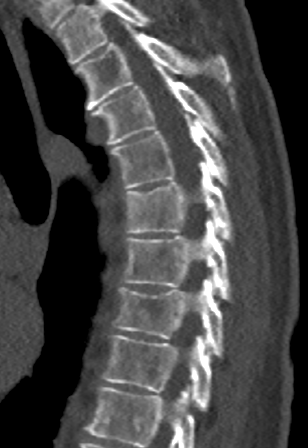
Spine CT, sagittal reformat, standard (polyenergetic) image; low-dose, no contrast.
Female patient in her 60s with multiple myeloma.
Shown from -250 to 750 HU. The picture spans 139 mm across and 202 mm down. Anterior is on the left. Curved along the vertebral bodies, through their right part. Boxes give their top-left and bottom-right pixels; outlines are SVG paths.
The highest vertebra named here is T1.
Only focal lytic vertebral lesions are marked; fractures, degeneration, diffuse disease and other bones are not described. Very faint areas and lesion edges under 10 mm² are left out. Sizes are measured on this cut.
Vertebrae in view: T1 to T10.
Vertebrae:
T1: x1=36 y1=0 x2=71 y2=26; T2: x1=55 y1=0 x2=148 y2=63; T3: x1=75 y1=28 x2=230 y2=108; T4: x1=94 y1=65 x2=217 y2=144; T5: x1=111 y1=121 x2=227 y2=187; T6: x1=125 y1=163 x2=230 y2=239; T7: x1=122 y1=220 x2=230 y2=299; T8: x1=114 y1=280 x2=223 y2=354; T9: x1=103 y1=336 x2=210 y2=410; T10: x1=86 y1=388 x2=193 y2=447
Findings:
Osteolytic lesion, 14 x 10 mm, at x1=94 y1=52 x2=117 y2=82; about 60 HU inside. Osteolytic lesion, 6 x 4 mm, at x1=156 y1=151 x2=165 y2=163. 6 x 4 mm osteolytic lesion, at x1=133 y1=263 x2=141 y2=274. Osteolytic lesion, 12 x 8 mm, at x1=140 y1=298 x2=162 y2=318; about 60 HU inside. 5 x 4 mm osteolytic lesion, at x1=148 y1=369 x2=156 y2=379.
Summary: five osteolytic lesions. Largest: 14 x 10 mm.